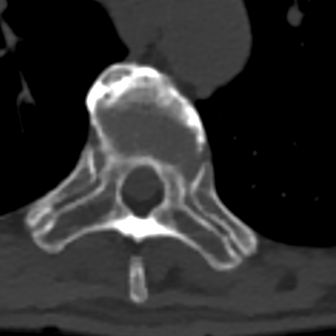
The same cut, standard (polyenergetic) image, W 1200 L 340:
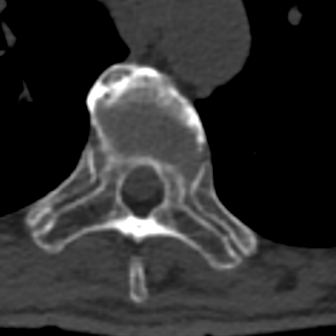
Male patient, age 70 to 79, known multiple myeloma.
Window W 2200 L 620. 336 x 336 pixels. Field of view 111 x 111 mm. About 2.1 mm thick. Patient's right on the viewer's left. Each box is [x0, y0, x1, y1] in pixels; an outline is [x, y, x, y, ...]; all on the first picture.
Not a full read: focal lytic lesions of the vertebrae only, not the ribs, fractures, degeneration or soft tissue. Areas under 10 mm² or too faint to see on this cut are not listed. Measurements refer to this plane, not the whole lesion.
Top picture: spine CT, axial close-up, 40 keV virtual monoenergetic image; unenhanced low-dose dual-energy scan.
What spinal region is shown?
Region: thoracic spine.
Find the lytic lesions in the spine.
No focal lytic lesion is marked on this image.